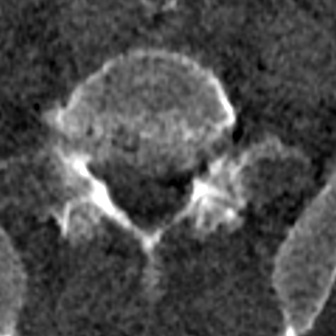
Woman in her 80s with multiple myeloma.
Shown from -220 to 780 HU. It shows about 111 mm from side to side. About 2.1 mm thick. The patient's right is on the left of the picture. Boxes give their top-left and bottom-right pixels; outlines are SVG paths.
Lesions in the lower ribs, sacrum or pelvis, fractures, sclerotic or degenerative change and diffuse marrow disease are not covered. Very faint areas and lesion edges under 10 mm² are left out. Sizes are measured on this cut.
Axial CT of the spine, zoomed in, conventional image; low-dose, no contrast.
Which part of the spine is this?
Region: lumbar spine.
Level: L5.
The vertebra's cross-section is at x1=50 y1=50 x2=235 y2=235.
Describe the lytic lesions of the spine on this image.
No lytic lesion is recorded on this cut.